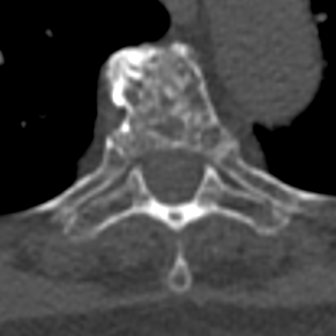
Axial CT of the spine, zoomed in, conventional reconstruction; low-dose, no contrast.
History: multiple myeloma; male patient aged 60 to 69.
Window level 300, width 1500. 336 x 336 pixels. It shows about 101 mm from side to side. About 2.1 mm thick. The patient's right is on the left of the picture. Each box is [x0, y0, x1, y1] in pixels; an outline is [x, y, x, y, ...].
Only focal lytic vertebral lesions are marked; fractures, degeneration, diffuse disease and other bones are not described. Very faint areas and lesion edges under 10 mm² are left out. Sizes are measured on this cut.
Region: thoracic spine.
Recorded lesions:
5 x 3 mm focal osteolytic lesion, at [126, 90, 138, 103]. 9 x 6 mm focal osteolytic lesion, at [155, 119, 184, 137]. Focal osteolytic lesion, 4 x 4 mm, at [162, 96, 174, 110]. 11 x 5 mm focal osteolytic lesion, at [183, 74, 203, 110]. 7 x 6 mm focal osteolytic lesion, at [201, 125, 219, 147].
Summary: five focal osteolytic lesions. The largest measures 11 x 5 mm.